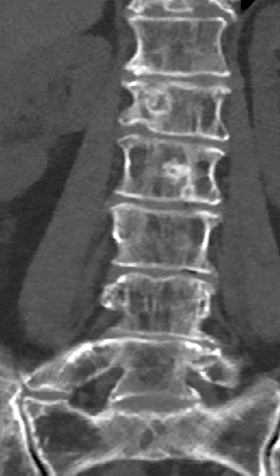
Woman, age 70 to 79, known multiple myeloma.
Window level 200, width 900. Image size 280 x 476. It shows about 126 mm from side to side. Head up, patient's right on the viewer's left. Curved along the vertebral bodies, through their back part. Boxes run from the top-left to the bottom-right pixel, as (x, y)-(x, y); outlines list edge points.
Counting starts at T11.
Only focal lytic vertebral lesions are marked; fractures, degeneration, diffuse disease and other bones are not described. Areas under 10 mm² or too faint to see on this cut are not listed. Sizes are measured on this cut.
Coronal CT reformat of the spine, 80 keV virtual monoenergetic image; low-dose, no contrast.
The image shows T11 to L5.
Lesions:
Focal osteolytic lesion, 5 x 3 mm, at (141, 109)-(149, 117). 15 x 6 mm focal osteolytic lesion, seen as 2 separate areas, of which the first was measured, (202, 96)-(215, 128) and (187, 114)-(195, 130). 16 x 10 mm focal osteolytic lesion, at (129, 147)-(152, 180). 16 x 7 mm focal osteolytic lesion, seen as 2 separate areas, of which the first was measured, (195, 160)-(210, 195) and (164, 147)-(179, 159). Focal osteolytic lesion, 22 x 12 mm, seen as 3 separate areas, of which the first was measured, outline (169, 223) (178, 223) (182, 225) (181, 228) (175, 228) (173, 235) (171, 236) (171, 248) (175, 253) (171, 256) (168, 255) (166, 253) (167, 250) (165, 245) (160, 242) (158, 238) (156, 240) (156, 249) (160, 259) (157, 262) (147, 259) (151, 253) (147, 244) (151, 243) (151, 239) (164, 237) (166, 235) (166, 230) (172, 229) (172, 226), (190, 219)-(202, 245) and (146, 214)-(160, 233). Focal osteolytic lesion, 20 x 10 mm, seen as 4 separate areas, of which the first was measured, outline (131, 287) (142, 289) (151, 295) (150, 299) (147, 296) (144, 296) (139, 300) (142, 304) (139, 307) (139, 310) (147, 315) (147, 328) (140, 327) (140, 311) (132, 309) (131, 295) (129, 292), (155, 310)-(169, 326), (161, 286)-(171, 298) and (118, 289)-(123, 298). 18 x 12 mm focal osteolytic lesion, outline (143, 345) (155, 348) (154, 354) (158, 362) (166, 366) (165, 372) (156, 378) (155, 383) (151, 381) (155, 376) (153, 375) (153, 371) (160, 370) (160, 365) (135, 365) (135, 362) (139, 358) (135, 353) (144, 348). Focal osteolytic lesion, 4 x 4 mm, at (211, 369)-(219, 377).
Total: eight focal osteolytic lesions. Largest: 22 x 12 mm.